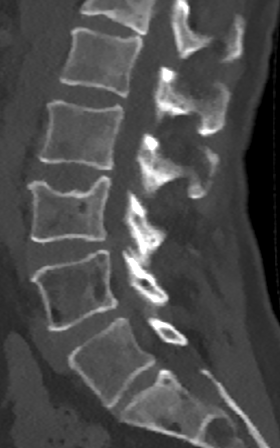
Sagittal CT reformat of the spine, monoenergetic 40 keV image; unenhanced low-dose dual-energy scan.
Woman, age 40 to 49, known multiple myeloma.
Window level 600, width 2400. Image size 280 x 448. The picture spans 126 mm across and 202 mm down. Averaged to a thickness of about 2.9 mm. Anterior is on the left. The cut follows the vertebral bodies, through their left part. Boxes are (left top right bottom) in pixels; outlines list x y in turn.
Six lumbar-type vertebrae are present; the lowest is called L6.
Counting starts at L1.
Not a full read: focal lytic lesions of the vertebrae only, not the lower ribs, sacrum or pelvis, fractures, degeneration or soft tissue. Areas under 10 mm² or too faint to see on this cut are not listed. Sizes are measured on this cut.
Vertebrae in view: L1 to L6.
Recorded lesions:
5 x 3 mm osteolytic lesion, at (78 202 85 212). Osteolytic lesion, 10 x 7 mm, at (43 280 58 301). Osteolytic lesion, 8 x 4 mm, at (51 306 61 321). 15 x 6 mm osteolytic lesion, at (92 268 104 300).
Summary: four osteolytic lesions. The largest measures 15 x 6 mm.